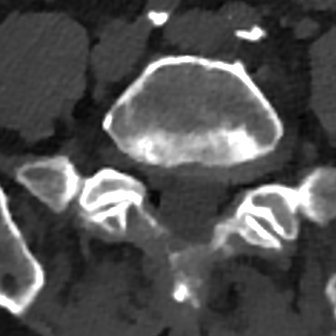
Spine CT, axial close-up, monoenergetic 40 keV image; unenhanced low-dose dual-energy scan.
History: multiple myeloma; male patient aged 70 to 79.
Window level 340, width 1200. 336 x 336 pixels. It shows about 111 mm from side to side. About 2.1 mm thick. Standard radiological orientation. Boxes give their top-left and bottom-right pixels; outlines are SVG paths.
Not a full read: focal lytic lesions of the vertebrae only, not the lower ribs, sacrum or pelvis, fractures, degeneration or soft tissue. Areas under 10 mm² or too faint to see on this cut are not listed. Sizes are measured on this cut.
Region: lumbar spine.
Vertebra: x1=89 y1=56 x2=282 y2=248.
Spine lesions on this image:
No lytic lesion is recorded on this cut.